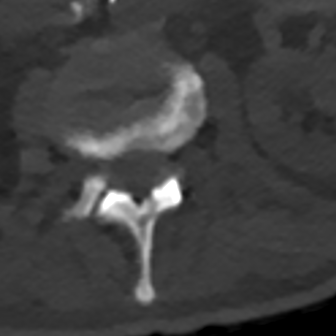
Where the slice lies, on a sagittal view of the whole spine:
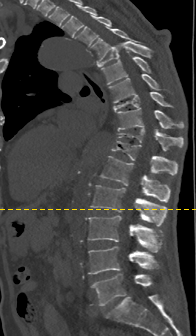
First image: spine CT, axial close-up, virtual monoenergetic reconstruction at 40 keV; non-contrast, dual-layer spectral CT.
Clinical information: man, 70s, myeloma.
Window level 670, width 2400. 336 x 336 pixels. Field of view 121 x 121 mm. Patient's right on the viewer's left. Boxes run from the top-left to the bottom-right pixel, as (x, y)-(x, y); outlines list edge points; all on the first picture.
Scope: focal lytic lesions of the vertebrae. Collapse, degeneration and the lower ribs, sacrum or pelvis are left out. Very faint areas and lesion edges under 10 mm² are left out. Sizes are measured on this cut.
Levels in the slice: L2 and L3.
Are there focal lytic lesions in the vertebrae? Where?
No lytic lesion is recorded on this cut.